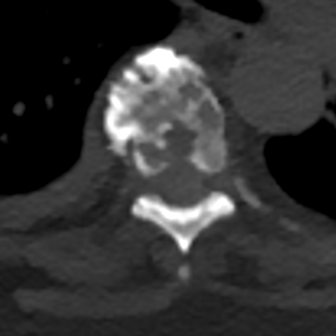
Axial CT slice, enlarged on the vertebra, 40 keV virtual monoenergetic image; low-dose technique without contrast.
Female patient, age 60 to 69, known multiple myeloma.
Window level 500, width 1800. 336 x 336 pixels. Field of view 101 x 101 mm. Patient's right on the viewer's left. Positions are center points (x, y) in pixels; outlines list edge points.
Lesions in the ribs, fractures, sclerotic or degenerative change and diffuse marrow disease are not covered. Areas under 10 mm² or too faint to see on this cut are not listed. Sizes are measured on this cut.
Region: thoracic spine.
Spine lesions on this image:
| Label | Size on this cut | Position |
|---|---|---|
| lytic lesion | 19 by 12 mm | center (167, 140) |
| lytic lesion | 8 by 5 mm | seen as 2 separate areas, of which the first was measured, center (207, 113) and center (189, 90) |